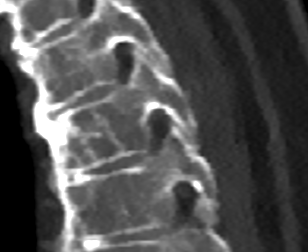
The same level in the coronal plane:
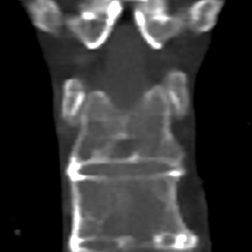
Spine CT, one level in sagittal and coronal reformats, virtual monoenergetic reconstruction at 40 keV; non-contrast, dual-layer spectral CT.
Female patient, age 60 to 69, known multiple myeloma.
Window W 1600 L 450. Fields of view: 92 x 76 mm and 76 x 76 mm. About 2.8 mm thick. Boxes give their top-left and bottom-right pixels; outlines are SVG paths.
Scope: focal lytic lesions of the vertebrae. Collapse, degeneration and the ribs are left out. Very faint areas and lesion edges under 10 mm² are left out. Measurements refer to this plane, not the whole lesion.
Region: thoracic spine.
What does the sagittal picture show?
- Focal lytic lesion, 11 mm, seen as 2 separate areas, of which the first was measured, x1=109 y1=115 x2=140 y2=142 and x1=93 y1=139 x2=114 y2=156.
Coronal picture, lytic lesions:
Focal lytic lesion, 12 mm, at x1=80 y1=121 x2=102 y2=158.
Focal lytic lesion, 7 mm, at x1=116 y1=137 x2=134 y2=156.